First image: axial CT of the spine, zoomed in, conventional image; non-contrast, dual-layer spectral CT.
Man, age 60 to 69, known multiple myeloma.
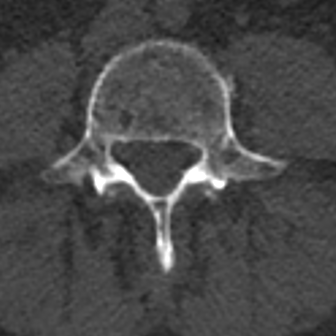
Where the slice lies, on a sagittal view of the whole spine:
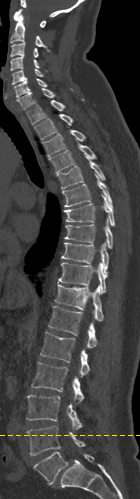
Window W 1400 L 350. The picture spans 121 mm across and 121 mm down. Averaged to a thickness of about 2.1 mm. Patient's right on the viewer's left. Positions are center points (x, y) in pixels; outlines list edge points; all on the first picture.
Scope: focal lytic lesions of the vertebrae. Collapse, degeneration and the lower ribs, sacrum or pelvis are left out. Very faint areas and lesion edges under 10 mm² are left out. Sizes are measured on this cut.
Level: L4.
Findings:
| Label | Size on this cut | Position |
|---|---|---|
| lytic lesion | 6 mm | center (126, 118) |
| lytic lesion | 7 mm | center (157, 123) |